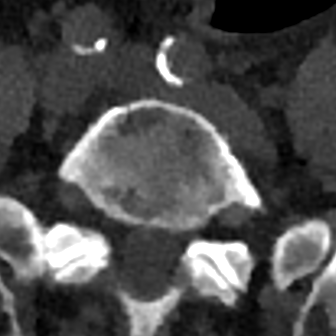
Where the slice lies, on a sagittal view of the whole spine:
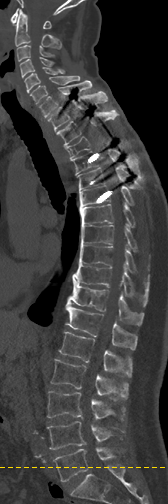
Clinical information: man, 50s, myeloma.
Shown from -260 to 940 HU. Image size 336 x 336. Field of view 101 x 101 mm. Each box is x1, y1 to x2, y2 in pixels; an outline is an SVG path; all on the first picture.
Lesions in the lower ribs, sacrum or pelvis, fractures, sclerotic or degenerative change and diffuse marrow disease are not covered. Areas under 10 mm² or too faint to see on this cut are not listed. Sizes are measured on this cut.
First image: spine CT, axial close-up, virtual monoenergetic reconstruction at 40 keV; non-contrast, dual-layer spectral CT.
The slice passes through L5.
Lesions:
[{"label": "focal lytic lesion", "size": "1.2 x 0.7 cm", "location": "x1=118 y1=110 x2=155 y2=135"},
{"label": "focal lytic lesion", "size": "1.0 x 0.6 cm", "location": "outline M130 190V199L135 201L139 196L143 209L149 210L148 216L136 217L124 209L121 199L125 198Z"}]